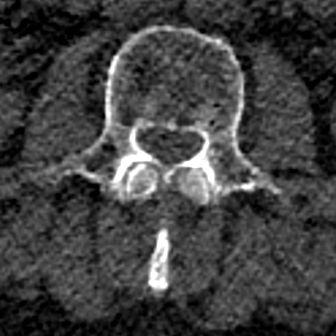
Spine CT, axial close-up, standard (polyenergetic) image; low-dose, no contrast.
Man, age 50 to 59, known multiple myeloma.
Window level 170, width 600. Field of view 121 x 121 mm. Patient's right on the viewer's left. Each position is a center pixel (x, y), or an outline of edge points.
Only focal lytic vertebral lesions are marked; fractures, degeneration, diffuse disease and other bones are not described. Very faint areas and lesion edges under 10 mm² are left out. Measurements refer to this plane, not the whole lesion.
Lumbar spine.
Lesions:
- 12 x 5 mm focal lytic lesion, outline (106, 143) (110, 143) (114, 147) (115, 154) (106, 163) (92, 170) (89, 167) (92, 159).
- 7 x 4 mm focal lytic lesion, at center (128, 116).
- 11 x 6 mm focal lytic lesion, at center (141, 81).